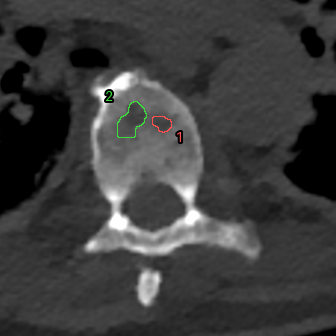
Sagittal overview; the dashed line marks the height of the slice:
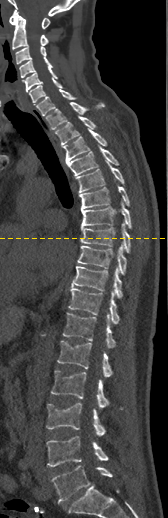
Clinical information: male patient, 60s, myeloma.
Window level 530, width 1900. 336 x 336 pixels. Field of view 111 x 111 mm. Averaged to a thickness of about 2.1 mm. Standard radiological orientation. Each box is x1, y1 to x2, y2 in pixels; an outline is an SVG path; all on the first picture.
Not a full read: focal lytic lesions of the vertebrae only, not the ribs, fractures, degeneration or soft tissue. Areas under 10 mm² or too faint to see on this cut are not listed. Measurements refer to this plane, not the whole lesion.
Top picture: axial CT of the spine, zoomed in, 40 keV virtual monoenergetic image; unenhanced low-dose dual-energy scan.
The slice cuts parts of T7 and T8.
The vertebra's cross-section is at x1=85 y1=72 x2=261 y2=255.
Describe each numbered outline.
1. Osteolytic lesion, 6 mm, at x1=153 y1=117 x2=170 y2=131.
2. Osteolytic lesion, 13 mm, at x1=118 y1=102 x2=145 y2=136.